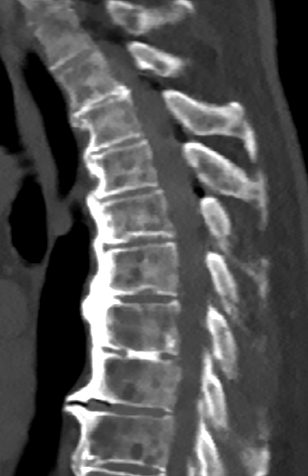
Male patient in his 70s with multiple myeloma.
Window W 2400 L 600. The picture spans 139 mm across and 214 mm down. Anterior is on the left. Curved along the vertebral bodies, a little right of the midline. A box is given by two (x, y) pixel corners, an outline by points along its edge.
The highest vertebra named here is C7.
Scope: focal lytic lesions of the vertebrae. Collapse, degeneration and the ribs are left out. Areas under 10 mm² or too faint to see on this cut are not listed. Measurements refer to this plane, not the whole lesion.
Spine CT, sagittal reformat, monoenergetic 40 keV image; non-contrast, dual-layer spectral CT.
Levels shown: C7 to T10.
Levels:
C7: (19, 0)-(69, 24); T1: (36, 0)-(193, 69); T2: (57, 41)-(182, 117); T3: (75, 89)-(256, 159); T4: (88, 141)-(267, 226); T5: (88, 190)-(266, 290); T6: (86, 242)-(261, 347); T7: (83, 300)-(234, 378); T8: (68, 348)-(268, 475); T9: (67, 405)-(222, 475); T10: (73, 461)-(193, 475)
Lesions:
- Focal lytic lesion, 7 x 4 mm, at (52, 20)-(67, 28).
- Focal lytic lesion, 8 x 6 mm, at (77, 87)-(91, 102).
- Focal lytic lesion, 4 x 4 mm, at (114, 177)-(122, 185).
- Focal lytic lesion, 9 x 5 mm, at (118, 152)-(134, 169).
- Focal lytic lesion, 10 x 6 mm, seen as 2 separate areas, of which the first was measured, (144, 216)-(166, 229) and (147, 203)-(156, 214).
- Focal lytic lesion, 8 x 6 mm, at (127, 268)-(141, 282).
- Focal lytic lesion, 12 x 6 mm, at (116, 331)-(138, 346).
- Focal lytic lesion, 7 x 3 mm, at (160, 315)-(167, 330).
- Focal lytic lesion, 4 x 2 mm, at (175, 315)-(180, 324).
- Focal lytic lesion, 17 x 11 mm, seen as 2 separate areas, of which the first was measured, (107, 360)-(141, 386) and (122, 383)-(136, 398).
- Focal lytic lesion, 14 x 11 mm, at (92, 418)-(117, 448).
- Focal lytic lesion, 6 x 3 mm, at (123, 421)-(131, 432).
- Focal lytic lesion, 7 x 5 mm, at (131, 444)-(141, 458).